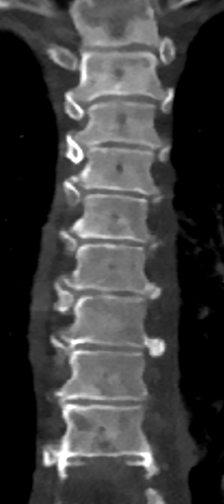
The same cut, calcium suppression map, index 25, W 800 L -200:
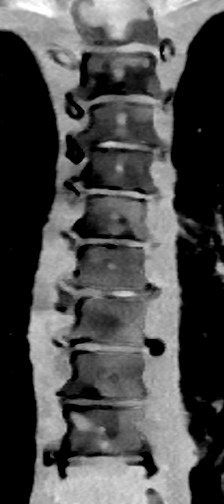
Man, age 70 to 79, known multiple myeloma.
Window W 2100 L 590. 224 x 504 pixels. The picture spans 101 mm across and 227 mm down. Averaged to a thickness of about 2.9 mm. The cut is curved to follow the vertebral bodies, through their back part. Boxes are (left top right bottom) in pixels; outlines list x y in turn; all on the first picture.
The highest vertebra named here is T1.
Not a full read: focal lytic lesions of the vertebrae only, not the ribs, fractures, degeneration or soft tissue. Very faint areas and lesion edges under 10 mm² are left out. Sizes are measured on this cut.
Top picture: coronal CT reformat of the spine, 40 keV virtual monoenergetic image; unenhanced low-dose dual-energy scan.
Levels shown: T1 to T10.
Lesions:
Focal osteolytic lesion, partly visible, outline (110 463 144 468 146 503 62 503 62 482 67 478 68 467).